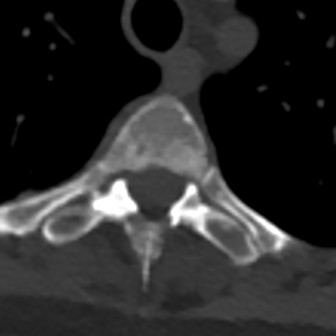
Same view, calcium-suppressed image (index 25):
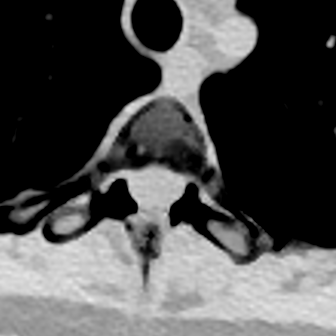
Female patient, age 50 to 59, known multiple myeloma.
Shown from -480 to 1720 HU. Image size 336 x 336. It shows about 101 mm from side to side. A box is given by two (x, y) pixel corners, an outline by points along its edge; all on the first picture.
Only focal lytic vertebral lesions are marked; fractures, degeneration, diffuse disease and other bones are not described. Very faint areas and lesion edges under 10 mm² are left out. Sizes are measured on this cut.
Top picture: axial CT slice, enlarged on the vertebra, 40 keV virtual monoenergetic image; low-dose, no contrast.
Region: thoracic spine.
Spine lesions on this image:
No focal lytic lesion is marked on this image.